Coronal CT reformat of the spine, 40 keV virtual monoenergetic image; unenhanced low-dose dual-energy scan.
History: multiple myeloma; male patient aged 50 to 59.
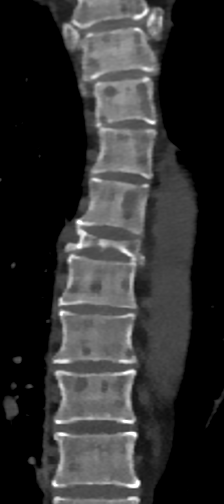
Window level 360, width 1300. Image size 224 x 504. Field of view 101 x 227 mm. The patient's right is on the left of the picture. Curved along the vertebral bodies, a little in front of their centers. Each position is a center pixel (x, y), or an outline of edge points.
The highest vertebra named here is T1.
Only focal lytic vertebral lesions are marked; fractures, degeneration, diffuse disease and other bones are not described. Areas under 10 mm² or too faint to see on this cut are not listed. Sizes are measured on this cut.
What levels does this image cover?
Vertebrae in view: T1 to T11.
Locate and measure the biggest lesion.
Osteolytic lesion, 15 by 5 mm, at center (143, 99).
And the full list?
- Osteolytic lesion, 4 by 3 mm, at center (93, 62).
- Osteolytic lesion, 5 by 3 mm, at center (137, 38).
- Osteolytic lesion, 6 by 4 mm, at center (110, 90).
- Osteolytic lesion, 15 by 5 mm, at center (143, 99).
- Osteolytic lesion, 13 by 7 mm, at center (129, 204).
- Osteolytic lesion, 5 by 4 mm, at center (73, 288).
- Osteolytic lesion, 11 by 6 mm, at center (97, 281).
- Osteolytic lesion, 6 by 4 mm, at center (125, 283).
- Osteolytic lesion, 4 by 3 mm, at center (86, 351).
- Osteolytic lesion, 7 by 5 mm, at center (81, 384).
- Osteolytic lesion, 5 by 2 mm, at center (104, 385).